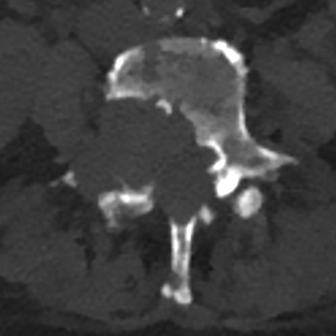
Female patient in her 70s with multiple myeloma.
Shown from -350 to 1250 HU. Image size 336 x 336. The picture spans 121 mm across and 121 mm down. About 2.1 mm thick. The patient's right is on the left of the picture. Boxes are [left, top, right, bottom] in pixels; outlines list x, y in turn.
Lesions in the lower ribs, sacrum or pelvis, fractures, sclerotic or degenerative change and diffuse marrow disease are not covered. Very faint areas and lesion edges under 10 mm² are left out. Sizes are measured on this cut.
Transverse CT image centered on the spine, virtual monoenergetic reconstruction at 40 keV; non-contrast, dual-layer spectral CT.
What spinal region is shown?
Region: lumbar spine.
The vertebra's cross-section is at [63, 37, 292, 302].
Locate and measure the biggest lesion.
29 x 13 mm osteolytic lesion, outline [156, 95, 155, 106, 166, 115, 171, 112, 175, 103, 179, 104, 179, 109, 185, 118, 192, 122, 194, 139, 180, 139, 162, 134, 149, 124, 134, 120, 126, 112, 124, 102, 127, 97, 147, 100].
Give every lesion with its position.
- 29 x 13 mm osteolytic lesion, outline [156, 95, 155, 106, 166, 115, 171, 112, 175, 103, 179, 104, 179, 109, 185, 118, 192, 122, 194, 139, 180, 139, 162, 134, 149, 124, 134, 120, 126, 112, 124, 102, 127, 97, 147, 100].
- 12 x 6 mm osteolytic lesion, at [142, 48, 159, 80].